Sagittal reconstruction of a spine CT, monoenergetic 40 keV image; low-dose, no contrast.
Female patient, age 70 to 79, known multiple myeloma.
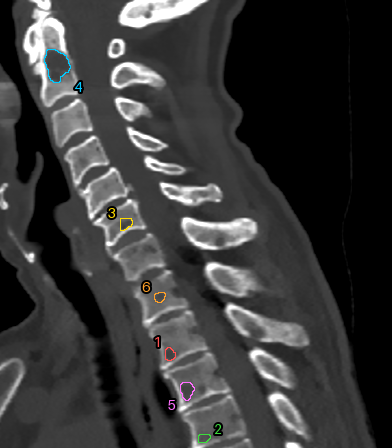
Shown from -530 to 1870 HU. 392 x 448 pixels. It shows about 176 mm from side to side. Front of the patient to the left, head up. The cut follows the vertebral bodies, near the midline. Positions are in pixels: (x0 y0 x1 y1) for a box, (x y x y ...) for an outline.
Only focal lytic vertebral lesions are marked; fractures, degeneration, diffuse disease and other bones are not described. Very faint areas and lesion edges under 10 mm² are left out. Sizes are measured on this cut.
The image shows C1 to T5.
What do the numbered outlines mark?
1. 0.5 x 0.4 cm focal osteolytic lesion, at (166 348 174 359).
2. 0.5 x 0.3 cm focal osteolytic lesion, at (199 435 209 441).
3. 0.6 x 0.5 cm focal osteolytic lesion, at (121 219 131 229).
4. 1.5 x 1.0 cm focal osteolytic lesion, outline (48 50 54 50 65 56 69 66 67 71 59 76 58 81 54 81 49 75 49 69 45 61).
5. Focal osteolytic lesion, 0.8 x 0.6 cm, at (181 383 193 399).
6. 0.5 x 0.4 cm focal osteolytic lesion, at (155 293 164 301).